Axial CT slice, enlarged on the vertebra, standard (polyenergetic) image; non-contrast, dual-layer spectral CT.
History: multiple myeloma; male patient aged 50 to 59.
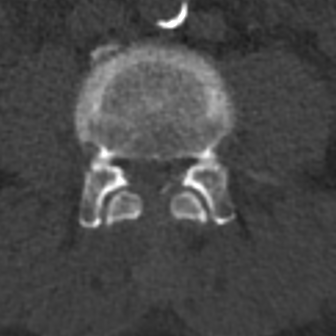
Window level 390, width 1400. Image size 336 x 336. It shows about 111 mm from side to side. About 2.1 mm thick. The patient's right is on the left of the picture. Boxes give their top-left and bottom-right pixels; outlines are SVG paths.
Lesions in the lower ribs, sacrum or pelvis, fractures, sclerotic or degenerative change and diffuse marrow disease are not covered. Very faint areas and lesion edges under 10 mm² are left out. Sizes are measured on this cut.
Region: lumbar spine.
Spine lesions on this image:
No lytic lesion was outlined on this cut.